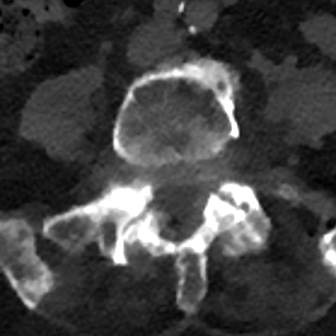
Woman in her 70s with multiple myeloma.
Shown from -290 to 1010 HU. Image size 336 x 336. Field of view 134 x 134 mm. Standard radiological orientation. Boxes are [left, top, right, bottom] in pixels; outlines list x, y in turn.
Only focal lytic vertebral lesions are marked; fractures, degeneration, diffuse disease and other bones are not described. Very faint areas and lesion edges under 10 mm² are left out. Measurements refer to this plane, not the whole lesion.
Axial CT slice, enlarged on the vertebra, virtual monoenergetic reconstruction at 40 keV; low-dose, no contrast.
Region: lumbar spine.
The slice cuts parts of L4 and L5.
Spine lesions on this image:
- 0.9 x 0.7 cm focal osteolytic lesion, at [135, 87, 156, 105].
- 1.7 x 1.0 cm focal osteolytic lesion, outline [208, 90, 214, 95, 212, 104, 216, 105, 217, 110, 226, 117, 226, 126, 223, 129, 220, 128, 220, 124, 217, 122, 211, 126, 205, 116, 196, 112, 198, 105, 197, 97].